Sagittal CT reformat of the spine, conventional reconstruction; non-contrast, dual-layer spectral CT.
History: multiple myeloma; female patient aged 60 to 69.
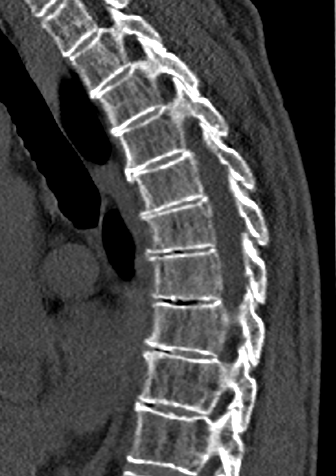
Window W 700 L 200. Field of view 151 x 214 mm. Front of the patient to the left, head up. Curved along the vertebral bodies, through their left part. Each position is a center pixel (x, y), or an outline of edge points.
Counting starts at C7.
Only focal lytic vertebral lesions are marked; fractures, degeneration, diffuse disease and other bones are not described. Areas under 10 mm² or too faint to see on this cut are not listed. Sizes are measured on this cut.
Levels shown: C7 to T10.
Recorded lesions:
8 by 3 mm focal osteolytic lesion, at center (59, 33).
7 by 4 mm focal osteolytic lesion, at center (93, 73).
11 by 6 mm focal osteolytic lesion, at center (109, 42).
8 by 4 mm focal osteolytic lesion, at center (169, 334).
6 by 3 mm focal osteolytic lesion, at center (154, 388).
10 by 4 mm focal osteolytic lesion, at center (170, 387).
20 by 6 mm focal osteolytic lesion, outline (174, 419) (179, 421) (179, 434) (174, 441) (173, 455) (170, 460) (164, 461) (162, 459) (162, 452) (165, 443) (169, 438) (169, 427).
13 by 5 mm focal osteolytic lesion, at center (200, 433).